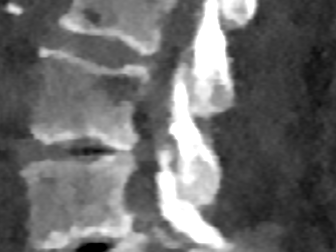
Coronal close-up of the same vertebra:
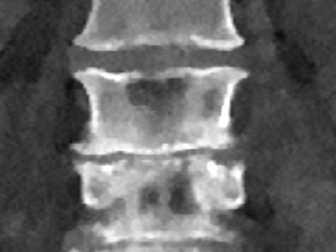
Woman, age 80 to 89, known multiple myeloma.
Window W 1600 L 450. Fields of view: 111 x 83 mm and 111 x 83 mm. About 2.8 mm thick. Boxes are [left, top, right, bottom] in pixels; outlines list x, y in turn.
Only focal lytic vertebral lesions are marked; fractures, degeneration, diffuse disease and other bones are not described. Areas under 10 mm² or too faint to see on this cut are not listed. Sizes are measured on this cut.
Spine CT, one level in sagittal and coronal reformats, virtual monoenergetic reconstruction at 40 keV; low-dose, no contrast.
Lumbar spine.
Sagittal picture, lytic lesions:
5 mm osteolytic lesion, at [85, 9, 98, 22]. Osteolytic lesion, 15 mm, at [93, 76, 137, 104].
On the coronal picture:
Osteolytic lesion, 19 mm, at [126, 78, 184, 107].
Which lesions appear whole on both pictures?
The lesion at [93, 76, 137, 104] (sagittal) is the one at [126, 78, 184, 107] (coronal): 15 mm front to back, 19 mm side to side, 10 mm tall.